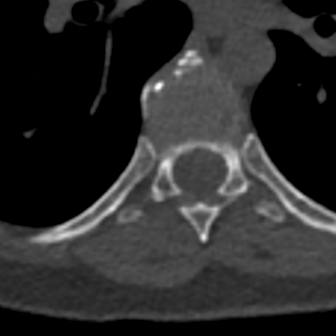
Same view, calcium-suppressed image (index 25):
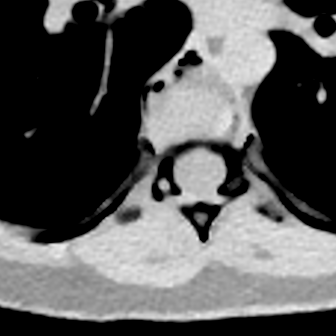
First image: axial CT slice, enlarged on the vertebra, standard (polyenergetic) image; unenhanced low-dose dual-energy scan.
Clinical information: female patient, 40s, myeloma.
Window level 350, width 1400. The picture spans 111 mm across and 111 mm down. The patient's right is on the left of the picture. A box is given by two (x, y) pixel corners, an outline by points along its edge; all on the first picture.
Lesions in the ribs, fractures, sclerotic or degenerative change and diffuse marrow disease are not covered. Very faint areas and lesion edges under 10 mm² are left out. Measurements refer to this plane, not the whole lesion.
Thoracic spine.
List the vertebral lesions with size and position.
No focal lytic lesion is marked on this image.